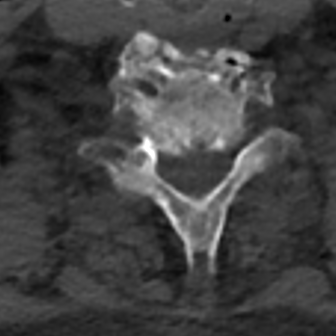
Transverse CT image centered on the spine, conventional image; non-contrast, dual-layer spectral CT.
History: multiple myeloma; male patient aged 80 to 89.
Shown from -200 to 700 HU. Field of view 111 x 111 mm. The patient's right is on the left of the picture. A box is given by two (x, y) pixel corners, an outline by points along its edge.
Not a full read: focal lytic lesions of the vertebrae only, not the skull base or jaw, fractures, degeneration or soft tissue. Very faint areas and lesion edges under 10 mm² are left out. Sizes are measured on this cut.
Cervical spine.
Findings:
No lytic lesion is recorded on this cut.